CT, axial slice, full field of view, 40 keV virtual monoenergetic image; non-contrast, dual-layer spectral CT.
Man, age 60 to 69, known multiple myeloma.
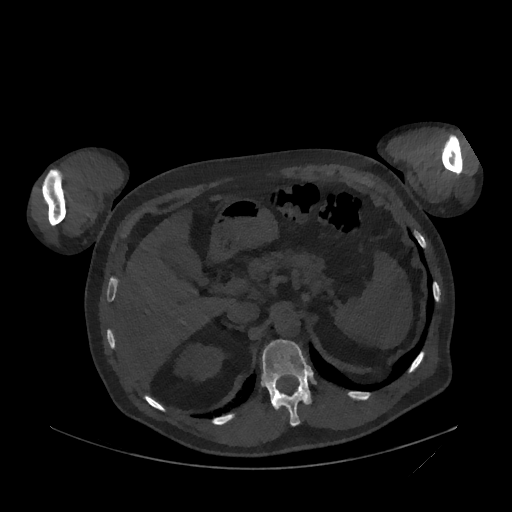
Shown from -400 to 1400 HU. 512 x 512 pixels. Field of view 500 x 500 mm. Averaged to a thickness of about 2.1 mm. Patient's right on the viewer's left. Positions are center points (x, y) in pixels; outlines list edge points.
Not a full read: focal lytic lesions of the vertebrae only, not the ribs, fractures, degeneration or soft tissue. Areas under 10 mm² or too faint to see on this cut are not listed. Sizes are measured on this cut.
The slice lies in the thoracic spine.
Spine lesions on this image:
No lytic lesion is recorded on this cut.